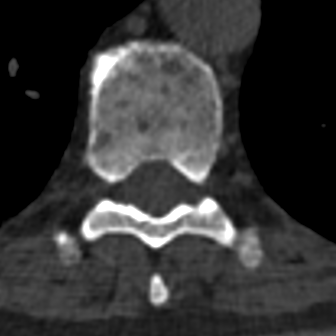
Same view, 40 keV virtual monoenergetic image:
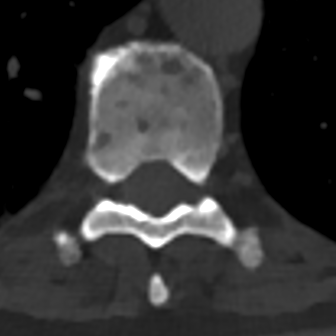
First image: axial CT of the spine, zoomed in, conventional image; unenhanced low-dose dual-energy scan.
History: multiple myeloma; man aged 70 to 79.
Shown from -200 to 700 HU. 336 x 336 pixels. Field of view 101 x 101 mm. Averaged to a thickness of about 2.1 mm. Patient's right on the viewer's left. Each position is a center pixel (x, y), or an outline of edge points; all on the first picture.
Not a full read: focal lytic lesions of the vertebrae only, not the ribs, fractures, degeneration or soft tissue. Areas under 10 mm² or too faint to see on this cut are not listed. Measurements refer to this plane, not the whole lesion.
Region: thoracic spine.
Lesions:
Osteolytic lesion, 0.5 x 0.3 cm, at center (102, 140). 0.6 x 0.5 cm osteolytic lesion, at center (171, 66).
Total: two osteolytic lesions.